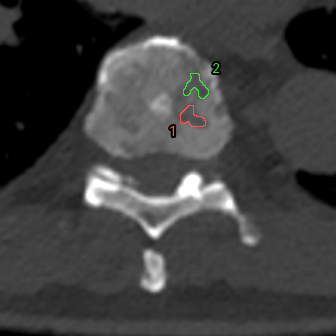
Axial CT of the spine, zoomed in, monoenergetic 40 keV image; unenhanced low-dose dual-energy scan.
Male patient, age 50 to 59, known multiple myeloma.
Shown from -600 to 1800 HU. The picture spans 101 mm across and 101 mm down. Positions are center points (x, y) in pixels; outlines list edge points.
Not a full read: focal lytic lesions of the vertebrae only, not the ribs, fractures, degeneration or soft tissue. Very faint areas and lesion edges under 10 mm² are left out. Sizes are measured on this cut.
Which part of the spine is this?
The slice lies in the thoracic spine.
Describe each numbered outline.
1. 8 x 6 mm osteolytic lesion, at center (192, 115).
2. 8 x 6 mm osteolytic lesion, at center (195, 85).